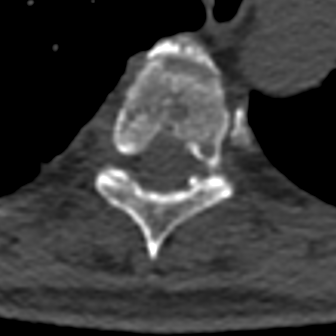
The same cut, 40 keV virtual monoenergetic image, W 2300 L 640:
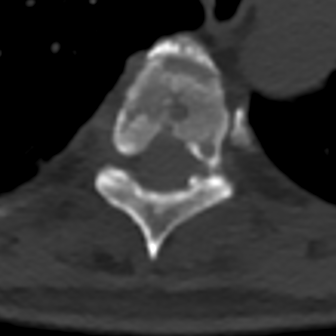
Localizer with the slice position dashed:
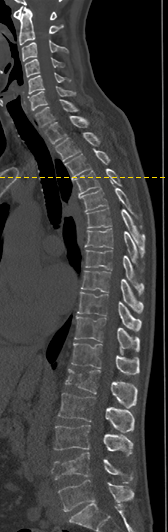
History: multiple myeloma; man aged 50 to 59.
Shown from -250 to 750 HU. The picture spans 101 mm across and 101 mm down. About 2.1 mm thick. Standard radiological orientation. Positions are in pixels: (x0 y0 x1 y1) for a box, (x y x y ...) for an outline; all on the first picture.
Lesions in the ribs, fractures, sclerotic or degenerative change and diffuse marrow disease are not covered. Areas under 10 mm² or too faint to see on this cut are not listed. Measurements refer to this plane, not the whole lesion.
Top picture: spine CT, axial close-up, standard (polyenergetic) image; non-contrast, dual-layer spectral CT.
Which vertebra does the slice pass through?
The slice cuts parts of T3 and T4.
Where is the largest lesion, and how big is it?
Focal osteolytic lesion, 1.1 x 0.7 cm, seen as 2 separate areas, of which the first was measured, outline (148 88 153 108 152 119 148 119 145 114 136 114 131 120 129 113 137 105 142 91) and (169 96 187 122).
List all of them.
Focal osteolytic lesion, 1.1 x 0.7 cm, seen as 2 separate areas, of which the first was measured, outline (148 88 153 108 152 119 148 119 145 114 136 114 131 120 129 113 137 105 142 91) and (169 96 187 122).
Focal osteolytic lesion, 0.6 x 0.5 cm, at (197 136 214 157).